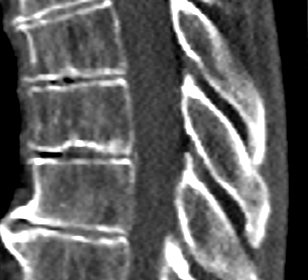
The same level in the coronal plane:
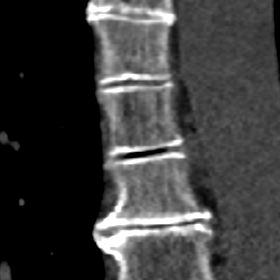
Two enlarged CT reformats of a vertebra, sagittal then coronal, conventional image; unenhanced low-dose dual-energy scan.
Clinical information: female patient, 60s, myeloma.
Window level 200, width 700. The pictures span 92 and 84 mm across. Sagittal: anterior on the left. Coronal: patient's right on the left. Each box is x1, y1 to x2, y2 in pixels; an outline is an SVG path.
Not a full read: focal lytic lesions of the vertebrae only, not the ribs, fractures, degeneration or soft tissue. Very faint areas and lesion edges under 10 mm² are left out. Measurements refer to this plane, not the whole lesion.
Region: thoracic spine.
Centered on T7. Also in view: T5, T6, T8 and T9.
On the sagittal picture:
Lytic lesion, 0.7 x 0.4 cm, at x1=66 y1=29 x2=81 y2=52. Lytic lesion, 1.0 x 0.6 cm, outline M65 102L74 104L78 115H71L65 119L67 133L64 135L60 132V108Z.
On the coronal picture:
1.0 x 0.6 cm lytic lesion, at x1=121 y1=98 x2=147 y2=121.